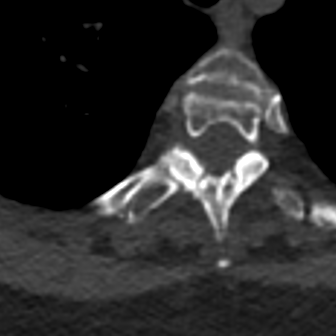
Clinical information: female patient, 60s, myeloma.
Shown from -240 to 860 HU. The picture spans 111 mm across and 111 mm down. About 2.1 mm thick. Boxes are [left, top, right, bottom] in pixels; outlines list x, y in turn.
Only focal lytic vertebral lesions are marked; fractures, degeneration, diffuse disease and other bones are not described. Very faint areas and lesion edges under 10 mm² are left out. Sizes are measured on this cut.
Axial CT slice, enlarged on the vertebra, conventional reconstruction; low-dose, no contrast.
The slice lies in the thoracic spine.
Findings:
- 17 x 7 mm osteolytic lesion, outline [220, 57, 235, 58, 253, 73, 253, 78, 247, 80, 237, 69, 234, 71, 228, 68, 218, 68, 214, 71, 203, 70, 211, 61].
- 4 x 3 mm osteolytic lesion, at [193, 116, 203, 126].